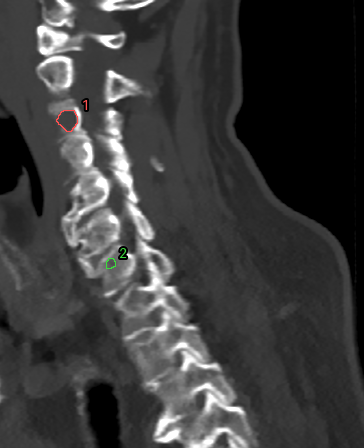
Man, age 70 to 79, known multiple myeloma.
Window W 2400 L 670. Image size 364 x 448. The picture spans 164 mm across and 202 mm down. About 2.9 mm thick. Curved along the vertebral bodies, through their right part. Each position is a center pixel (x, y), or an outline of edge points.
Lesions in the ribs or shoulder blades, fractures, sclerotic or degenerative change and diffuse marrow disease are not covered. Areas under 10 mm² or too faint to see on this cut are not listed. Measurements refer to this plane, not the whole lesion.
Sagittal CT reformat of the spine, 40 keV virtual monoenergetic image; low-dose, no contrast.
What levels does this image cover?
Vertebrae in view: C1 to T4.
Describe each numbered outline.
1. 9 x 8 mm focal lytic lesion, at center (66, 120).
2. 4 x 3 mm focal lytic lesion, at center (110, 263).